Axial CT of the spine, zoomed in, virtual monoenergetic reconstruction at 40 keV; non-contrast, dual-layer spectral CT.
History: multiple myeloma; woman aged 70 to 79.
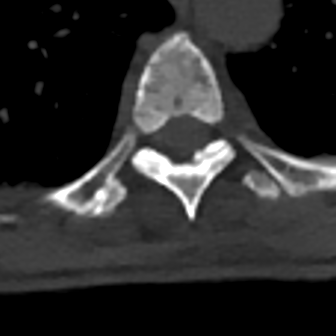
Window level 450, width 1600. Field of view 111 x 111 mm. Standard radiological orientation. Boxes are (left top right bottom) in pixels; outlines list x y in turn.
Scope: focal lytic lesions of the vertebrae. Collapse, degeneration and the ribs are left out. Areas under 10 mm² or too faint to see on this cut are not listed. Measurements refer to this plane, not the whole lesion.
Thoracic spine.
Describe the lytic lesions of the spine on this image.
| Label | Size on this cut | Position |
|---|---|---|
| osteolytic lesion | 1.0 x 0.5 cm | (192 58 210 86) |